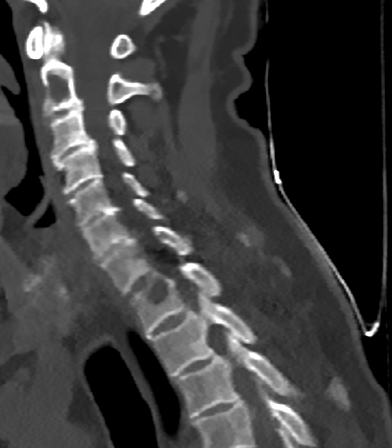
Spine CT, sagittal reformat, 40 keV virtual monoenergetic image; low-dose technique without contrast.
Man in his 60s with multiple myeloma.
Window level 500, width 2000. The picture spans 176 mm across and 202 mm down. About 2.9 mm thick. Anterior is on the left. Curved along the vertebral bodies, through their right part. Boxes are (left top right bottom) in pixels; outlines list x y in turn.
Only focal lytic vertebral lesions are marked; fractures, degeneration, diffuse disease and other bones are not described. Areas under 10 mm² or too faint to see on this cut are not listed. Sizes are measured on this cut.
Vertebrae in view: C1 to T4.
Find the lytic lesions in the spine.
| Finding | Size | Location |
|---|---|---|
| lytic lesion | 1.3 x 0.8 cm | (47 75 67 102) |
| lytic lesion | 1.2 x 0.9 cm | (142 279 167 303) |